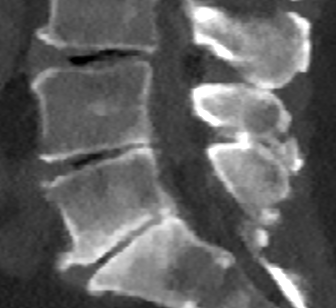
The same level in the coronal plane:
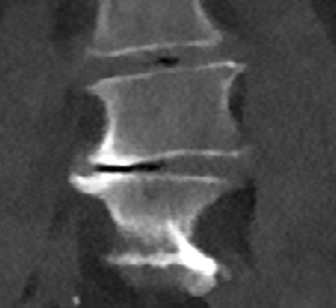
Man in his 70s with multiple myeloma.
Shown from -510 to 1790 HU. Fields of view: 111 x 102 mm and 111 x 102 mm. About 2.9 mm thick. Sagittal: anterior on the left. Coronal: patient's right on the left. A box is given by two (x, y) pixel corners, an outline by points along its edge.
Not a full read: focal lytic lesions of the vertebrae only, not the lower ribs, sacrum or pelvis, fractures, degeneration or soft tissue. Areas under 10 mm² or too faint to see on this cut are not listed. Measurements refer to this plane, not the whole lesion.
Spine CT, one level in sagittal and coronal reformats, virtual monoenergetic reconstruction at 40 keV; low-dose technique without contrast.
The pictures show the lumbar spine.
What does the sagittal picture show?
No lytic lesion was outlined on this cut.
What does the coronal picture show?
No lytic lesion is recorded on this cut.